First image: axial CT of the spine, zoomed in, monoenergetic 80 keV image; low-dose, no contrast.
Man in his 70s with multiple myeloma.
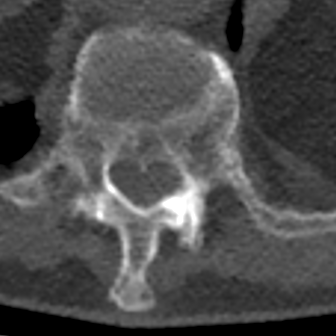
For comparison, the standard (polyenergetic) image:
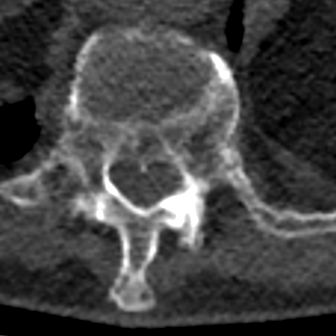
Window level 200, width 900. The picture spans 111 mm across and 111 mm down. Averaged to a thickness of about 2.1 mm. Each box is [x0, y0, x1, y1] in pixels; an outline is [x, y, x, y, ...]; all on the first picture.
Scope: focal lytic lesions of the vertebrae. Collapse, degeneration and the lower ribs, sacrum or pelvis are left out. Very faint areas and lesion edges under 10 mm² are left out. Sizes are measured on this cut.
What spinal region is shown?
Thoracic and lumbar spine.
The vertebra's cross-section is at [59, 39, 238, 310].
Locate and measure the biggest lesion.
- 12 x 8 mm osteolytic lesion, outline [199, 131, 207, 131, 206, 141, 211, 146, 211, 165, 198, 162, 186, 147, 189, 138].